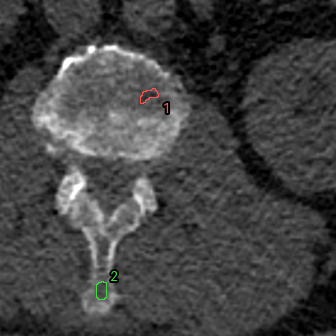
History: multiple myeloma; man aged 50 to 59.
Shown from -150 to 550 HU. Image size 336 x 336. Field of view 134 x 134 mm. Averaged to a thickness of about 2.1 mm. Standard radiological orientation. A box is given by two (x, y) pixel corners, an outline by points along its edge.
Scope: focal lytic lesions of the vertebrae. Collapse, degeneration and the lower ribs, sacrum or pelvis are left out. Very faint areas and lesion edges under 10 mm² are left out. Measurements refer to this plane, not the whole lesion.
Spine CT, axial close-up, standard (polyenergetic) image; non-contrast, dual-layer spectral CT.
The slice lies in the lumbar spine.
Levels in the slice: L2 and L3.
L3 lies at (33, 46)-(188, 213).
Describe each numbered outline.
1. Focal osteolytic lesion, 0.8 x 0.4 cm, at (141, 89)-(157, 102).
2. Focal osteolytic lesion, 0.7 x 0.3 cm, at (97, 282)-(105, 298).